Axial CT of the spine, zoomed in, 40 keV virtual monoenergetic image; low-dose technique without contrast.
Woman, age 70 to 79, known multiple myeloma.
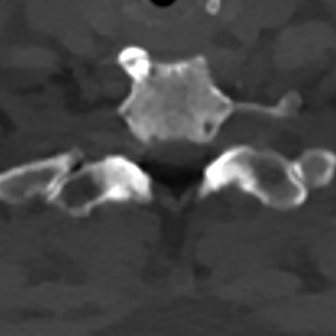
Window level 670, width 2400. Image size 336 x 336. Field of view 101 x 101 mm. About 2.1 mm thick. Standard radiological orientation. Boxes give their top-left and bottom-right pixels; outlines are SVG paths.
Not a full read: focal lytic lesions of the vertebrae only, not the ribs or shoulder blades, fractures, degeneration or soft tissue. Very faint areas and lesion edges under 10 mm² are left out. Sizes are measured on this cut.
Cervical and thoracic spine.
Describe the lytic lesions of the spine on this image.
No focal lytic lesion is marked on this image.